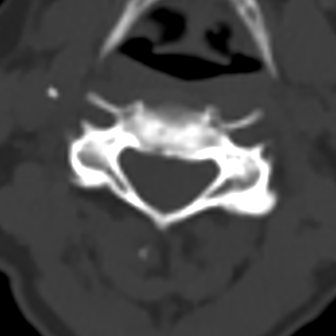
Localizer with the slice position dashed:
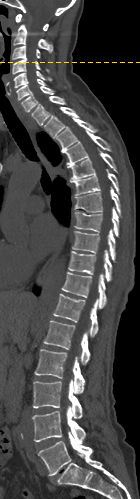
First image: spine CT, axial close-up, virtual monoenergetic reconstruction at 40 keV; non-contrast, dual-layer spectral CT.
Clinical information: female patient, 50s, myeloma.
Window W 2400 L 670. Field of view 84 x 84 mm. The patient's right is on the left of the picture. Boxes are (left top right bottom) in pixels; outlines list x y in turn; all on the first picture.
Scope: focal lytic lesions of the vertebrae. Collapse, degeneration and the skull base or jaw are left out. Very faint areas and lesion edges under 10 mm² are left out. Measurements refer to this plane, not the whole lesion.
Levels in the slice: C3 and C4.
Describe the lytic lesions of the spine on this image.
No focal lytic lesion is marked on this image.